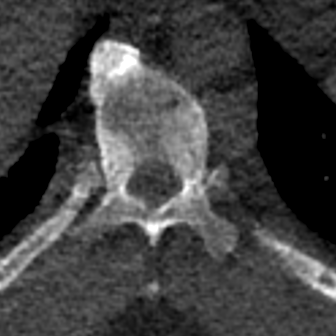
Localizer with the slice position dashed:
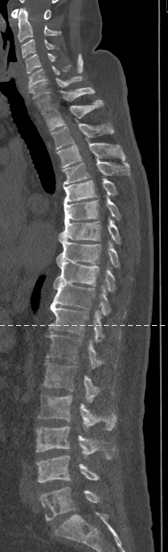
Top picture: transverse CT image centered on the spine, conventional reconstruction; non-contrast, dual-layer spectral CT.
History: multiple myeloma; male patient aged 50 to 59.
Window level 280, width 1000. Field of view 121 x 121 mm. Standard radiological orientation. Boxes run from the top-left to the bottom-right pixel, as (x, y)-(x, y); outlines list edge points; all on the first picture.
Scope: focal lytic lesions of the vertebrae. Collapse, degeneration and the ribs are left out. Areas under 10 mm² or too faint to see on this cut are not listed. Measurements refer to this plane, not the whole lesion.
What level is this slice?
The slice passes through T11.
The vertebra's cross-section is at (75, 40)-(236, 290).
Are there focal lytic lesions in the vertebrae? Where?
No focal lytic lesion is marked on this image.